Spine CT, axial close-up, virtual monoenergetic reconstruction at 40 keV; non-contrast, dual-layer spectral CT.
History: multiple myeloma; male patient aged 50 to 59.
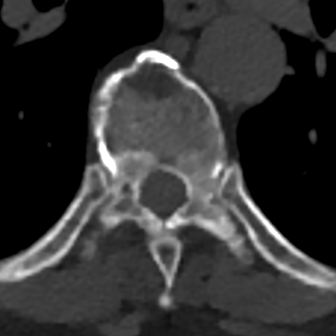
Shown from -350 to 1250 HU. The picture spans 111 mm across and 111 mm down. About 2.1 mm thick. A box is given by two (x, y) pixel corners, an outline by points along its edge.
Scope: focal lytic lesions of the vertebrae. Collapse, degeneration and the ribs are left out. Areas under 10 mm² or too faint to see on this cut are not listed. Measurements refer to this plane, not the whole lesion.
Region: thoracic spine.
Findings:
| Finding | Size | Location |
|---|---|---|
| osteolytic lesion | 21 by 12 mm | (118, 64)-(179, 99) |